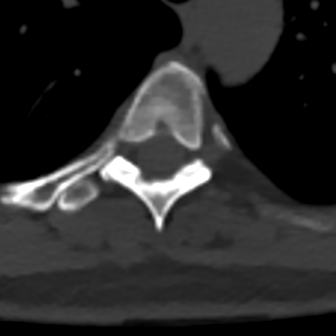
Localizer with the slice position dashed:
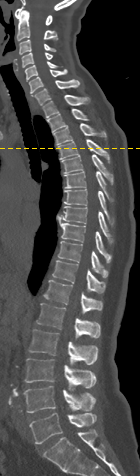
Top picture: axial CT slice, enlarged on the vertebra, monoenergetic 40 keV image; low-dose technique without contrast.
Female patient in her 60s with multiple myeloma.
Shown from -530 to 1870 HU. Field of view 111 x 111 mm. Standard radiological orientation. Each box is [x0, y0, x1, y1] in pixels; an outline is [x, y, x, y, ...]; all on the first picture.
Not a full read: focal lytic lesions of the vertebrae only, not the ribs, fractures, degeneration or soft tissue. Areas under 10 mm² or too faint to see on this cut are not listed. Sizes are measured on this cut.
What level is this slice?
Levels in the slice: T4 and T5.
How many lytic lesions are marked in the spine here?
No lytic lesion is recorded on this cut.